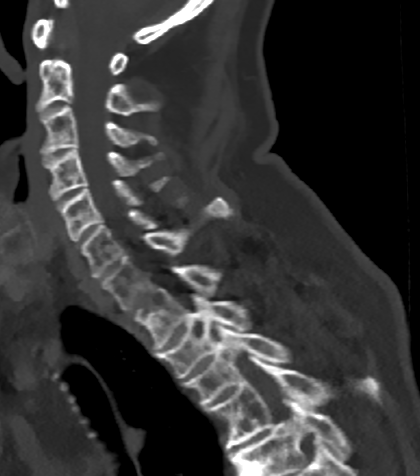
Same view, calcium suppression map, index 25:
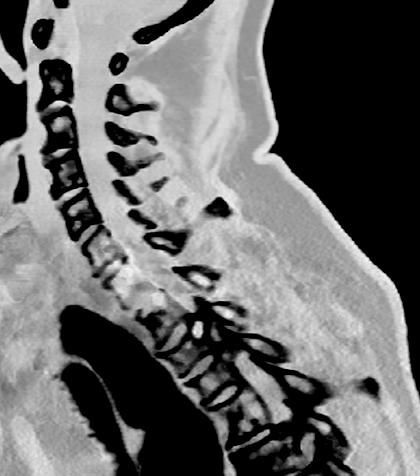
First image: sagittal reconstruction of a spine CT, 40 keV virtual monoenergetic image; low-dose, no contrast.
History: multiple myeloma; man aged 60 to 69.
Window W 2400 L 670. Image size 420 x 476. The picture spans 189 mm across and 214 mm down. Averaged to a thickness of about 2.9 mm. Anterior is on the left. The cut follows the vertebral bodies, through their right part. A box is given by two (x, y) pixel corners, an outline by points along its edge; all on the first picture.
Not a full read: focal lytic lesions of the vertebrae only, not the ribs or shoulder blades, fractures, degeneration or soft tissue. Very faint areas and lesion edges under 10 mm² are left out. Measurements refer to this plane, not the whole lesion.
Levels shown: C1 to T6.
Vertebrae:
C1: (31, 20)-(127, 75); C2: (37, 60)-(158, 115); C3: (41, 106)-(154, 154); C4: (44, 149)-(161, 198); C5: (61, 181)-(162, 240); C6: (81, 210)-(155, 277); C7: (103, 198)-(230, 310); T1: (134, 265)-(219, 347); T2: (157, 296)-(249, 377); T3: (185, 326)-(288, 404); T4: (209, 359)-(379, 447); T5: (231, 401)-(349, 475); T6: (298, 441)-(355, 475)
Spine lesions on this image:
7 by 4 mm focal lytic lesion, at (53, 117)-(64, 130). Focal lytic lesion, 7 by 4 mm, at (69, 204)-(82, 215). 9 by 3 mm focal lytic lesion, seen as 2 separate areas, of which the first was measured, (90, 247)-(101, 264) and (101, 237)-(111, 244). 7 by 6 mm focal lytic lesion, seen as 2 separate areas, of which the first was measured, (119, 268)-(132, 282) and (115, 286)-(128, 296). 6 by 5 mm focal lytic lesion, at (152, 293)-(162, 304). 6 by 3 mm focal lytic lesion, at (194, 322)-(201, 335). 8 by 6 mm focal lytic lesion, at (200, 377)-(216, 389). 16 by 10 mm focal lytic lesion, outline (246, 392) (252, 393) (253, 400) (260, 404) (264, 417) (263, 423) (255, 417) (252, 417) (243, 408) (239, 406) (235, 407) (239, 397). Focal lytic lesion, 6 by 5 mm, at (239, 419)-(251, 431).
Total: nine focal lytic lesions. Largest: 16 by 10 mm.